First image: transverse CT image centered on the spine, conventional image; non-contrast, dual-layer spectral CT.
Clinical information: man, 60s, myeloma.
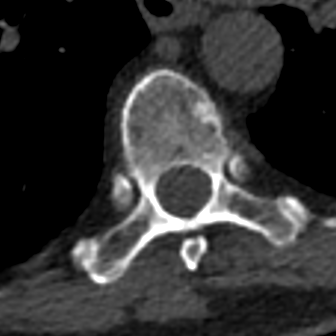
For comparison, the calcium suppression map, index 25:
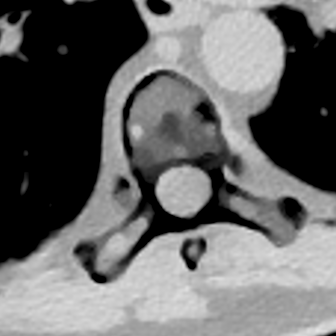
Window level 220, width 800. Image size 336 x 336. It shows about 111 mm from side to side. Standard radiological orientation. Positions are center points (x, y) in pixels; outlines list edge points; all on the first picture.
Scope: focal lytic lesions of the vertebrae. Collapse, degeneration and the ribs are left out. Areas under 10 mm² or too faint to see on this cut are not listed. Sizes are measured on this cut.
Region: thoracic spine.
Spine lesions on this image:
No lytic lesion is recorded on this cut.